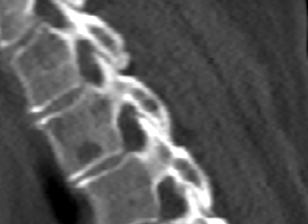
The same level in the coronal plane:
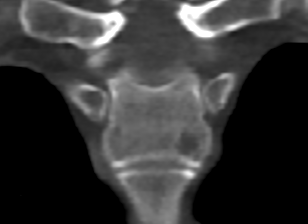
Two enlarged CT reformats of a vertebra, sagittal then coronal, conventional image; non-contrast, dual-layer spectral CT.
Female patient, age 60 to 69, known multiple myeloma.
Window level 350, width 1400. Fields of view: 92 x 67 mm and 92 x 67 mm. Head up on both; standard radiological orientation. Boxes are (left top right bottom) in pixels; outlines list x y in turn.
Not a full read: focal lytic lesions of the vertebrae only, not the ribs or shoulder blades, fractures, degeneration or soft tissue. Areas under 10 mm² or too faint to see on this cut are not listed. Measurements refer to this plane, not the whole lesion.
Region: cervical and thoracic spine.
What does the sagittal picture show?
0.8 x 0.6 cm lytic lesion, at (76 141 100 163).
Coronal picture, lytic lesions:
0.7 x 0.6 cm lytic lesion, at (178 133 198 154).
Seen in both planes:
Sagittal (76 141 100 163) matches coronal (178 133 198 154); AP 7 mm, transverse 6 mm, craniocaudal 7 mm.